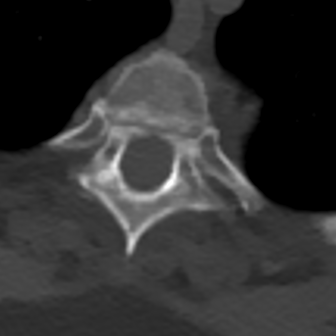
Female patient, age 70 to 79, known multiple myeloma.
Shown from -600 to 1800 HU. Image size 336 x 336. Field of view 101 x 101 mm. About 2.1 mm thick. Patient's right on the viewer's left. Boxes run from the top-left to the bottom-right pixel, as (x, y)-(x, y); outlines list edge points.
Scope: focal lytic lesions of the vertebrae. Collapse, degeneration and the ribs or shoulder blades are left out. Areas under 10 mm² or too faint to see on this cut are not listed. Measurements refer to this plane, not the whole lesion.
Transverse CT image centered on the spine, monoenergetic 40 keV image; low-dose technique without contrast.
The slice lies in the thoracic spine.
Levels in the slice: T2 and T3.
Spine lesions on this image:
No focal lytic lesion is marked on this image.